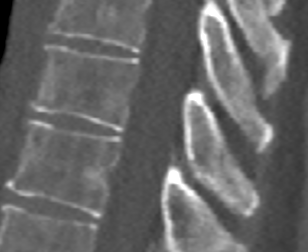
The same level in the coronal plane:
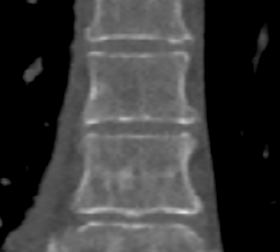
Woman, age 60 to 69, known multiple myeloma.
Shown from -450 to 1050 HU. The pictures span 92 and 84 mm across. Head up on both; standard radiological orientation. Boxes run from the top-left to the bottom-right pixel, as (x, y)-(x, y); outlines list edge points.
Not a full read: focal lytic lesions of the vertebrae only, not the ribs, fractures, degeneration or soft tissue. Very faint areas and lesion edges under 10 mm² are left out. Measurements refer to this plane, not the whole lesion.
Spine CT, one level in sagittal and coronal reformats, standard (polyenergetic) image; low-dose, no contrast.
Thoracic spine.
Centered on T9. Neighbors in view: T7, T8, T10 and T11.
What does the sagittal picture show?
| Finding | Size | Location |
|---|---|---|
| osteolytic lesion | 6 x 4 mm | (171, 206)-(186, 221) |
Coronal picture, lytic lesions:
| Finding | Size | Location |
|---|---|---|
| osteolytic lesion | 6 x 3 mm | (120, 90)-(138, 101) |